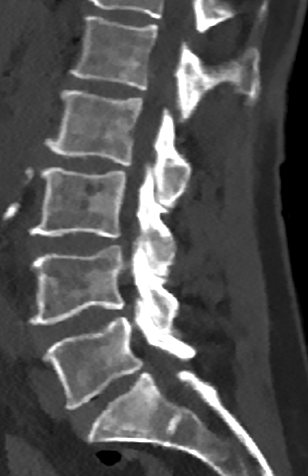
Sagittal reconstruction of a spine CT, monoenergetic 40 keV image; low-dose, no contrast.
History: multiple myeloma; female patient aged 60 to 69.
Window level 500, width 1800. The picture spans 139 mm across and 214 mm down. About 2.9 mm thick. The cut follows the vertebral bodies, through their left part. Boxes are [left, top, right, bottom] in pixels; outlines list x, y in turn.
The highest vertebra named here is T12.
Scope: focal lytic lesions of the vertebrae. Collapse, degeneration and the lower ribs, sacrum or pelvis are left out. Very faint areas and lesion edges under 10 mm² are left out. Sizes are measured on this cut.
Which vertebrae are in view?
The image shows T12 to L5.
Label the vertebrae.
T12: [91, 0, 230, 31]
L1: [71, 17, 259, 118]
L2: [47, 91, 189, 206]
L3: [30, 167, 174, 275]
L4: [30, 240, 178, 332]
L5: [45, 302, 194, 407]
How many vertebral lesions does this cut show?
Two focal osteolytic lesions.
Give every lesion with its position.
8 x 6 mm focal osteolytic lesion, in 2 parts (size of the first), [85, 183, 102, 195] and [80, 200, 87, 208].
18 x 6 mm focal osteolytic lesion, outline [53, 271, 59, 271, 61, 275, 66, 278, 79, 278, 87, 286, 84, 289, 80, 289, 78, 288, 78, 284, 74, 288, 60, 285, 60, 279, 51, 274].